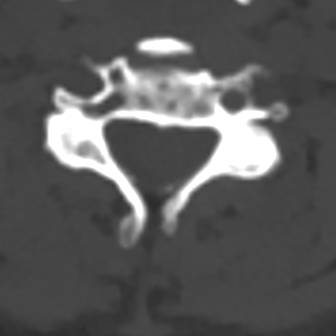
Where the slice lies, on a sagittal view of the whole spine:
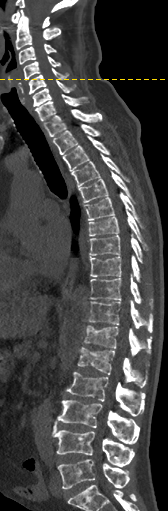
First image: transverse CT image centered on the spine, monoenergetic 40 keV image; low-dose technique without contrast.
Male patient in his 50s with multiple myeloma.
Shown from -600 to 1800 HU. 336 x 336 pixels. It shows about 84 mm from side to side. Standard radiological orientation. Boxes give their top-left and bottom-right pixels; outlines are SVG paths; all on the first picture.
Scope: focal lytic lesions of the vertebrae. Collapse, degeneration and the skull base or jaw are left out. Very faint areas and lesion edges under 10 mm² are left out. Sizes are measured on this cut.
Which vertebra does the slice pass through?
The slice cuts parts of C4 and C5.
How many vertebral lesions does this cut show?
One osteolytic lesion.
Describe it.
Osteolytic lesion, 7 mm, at x1=97 y1=92 x2=123 y2=113.